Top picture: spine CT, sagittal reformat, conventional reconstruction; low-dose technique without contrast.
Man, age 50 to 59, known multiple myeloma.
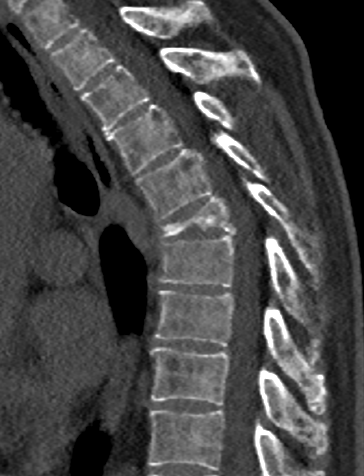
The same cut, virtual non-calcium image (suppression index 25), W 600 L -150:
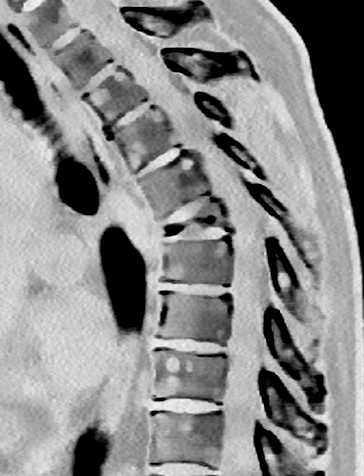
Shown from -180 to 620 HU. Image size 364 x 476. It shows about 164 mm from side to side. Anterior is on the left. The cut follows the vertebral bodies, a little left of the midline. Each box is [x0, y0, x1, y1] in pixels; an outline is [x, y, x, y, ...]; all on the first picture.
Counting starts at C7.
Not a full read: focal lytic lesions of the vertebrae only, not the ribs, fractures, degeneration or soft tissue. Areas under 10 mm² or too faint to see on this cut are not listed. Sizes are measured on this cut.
The image shows C7 to T10.
Spine lesions on this image:
9 x 7 mm focal lytic lesion, at [91, 89, 109, 105]; mean about 90 HU. 5 x 4 mm focal lytic lesion, at [115, 73, 126, 81]. 12 x 6 mm focal lytic lesion, at [128, 141, 144, 167]; mean about 80 HU. Focal lytic lesion, 5 x 4 mm, at [153, 111, 161, 120]. Focal lytic lesion, 8 x 4 mm, at [167, 171, 176, 187]. 6 x 4 mm focal lytic lesion, at [182, 159, 192, 169]. Focal lytic lesion, 7 x 6 mm, at [166, 358, 179, 371]. 8 x 5 mm focal lytic lesion, at [168, 376, 179, 392]. 6 x 3 mm focal lytic lesion, at [186, 360, 192, 371]. Focal lytic lesion, 8 x 7 mm, at [156, 431, 172, 446].
Total: ten focal lytic lesions. The largest measures 12 x 6 mm.